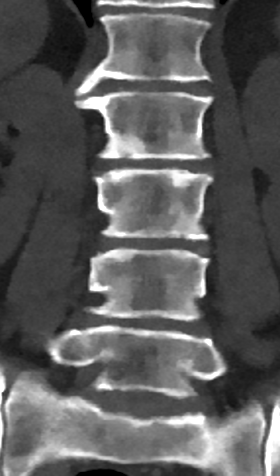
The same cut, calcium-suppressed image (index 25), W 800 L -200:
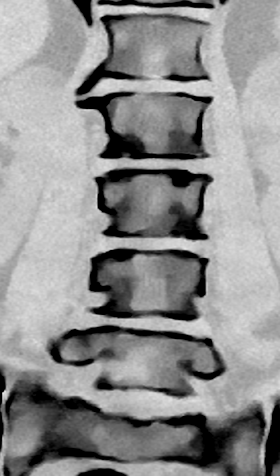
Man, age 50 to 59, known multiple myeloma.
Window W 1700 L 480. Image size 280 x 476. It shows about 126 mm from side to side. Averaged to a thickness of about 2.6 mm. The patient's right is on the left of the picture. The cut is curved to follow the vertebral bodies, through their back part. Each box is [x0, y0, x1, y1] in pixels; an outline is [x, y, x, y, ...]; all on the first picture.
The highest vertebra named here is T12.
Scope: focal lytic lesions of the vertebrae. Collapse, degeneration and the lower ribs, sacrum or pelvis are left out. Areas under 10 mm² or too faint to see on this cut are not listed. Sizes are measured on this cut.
Top picture: coronal reconstruction of a spine CT, virtual monoenergetic reconstruction at 40 keV; low-dose technique without contrast.
Vertebrae in view: T12 to L5.
Vertebrae:
T12: [97, 0, 213, 7]; L1: [78, 14, 209, 93]; L2: [76, 92, 211, 159]; L3: [94, 170, 212, 238]; L4: [88, 250, 209, 320]; L5: [47, 326, 224, 396]
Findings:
- 17 x 11 mm lytic lesion, outline [130, 346, 130, 371, 128, 373, 128, 378, 122, 377, 120, 379, 112, 379, 108, 377, 107, 363, 109, 361, 124, 362].